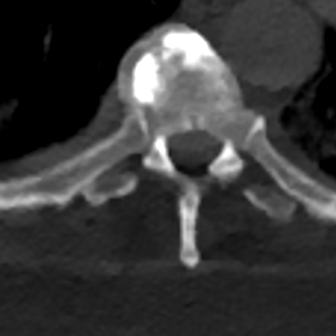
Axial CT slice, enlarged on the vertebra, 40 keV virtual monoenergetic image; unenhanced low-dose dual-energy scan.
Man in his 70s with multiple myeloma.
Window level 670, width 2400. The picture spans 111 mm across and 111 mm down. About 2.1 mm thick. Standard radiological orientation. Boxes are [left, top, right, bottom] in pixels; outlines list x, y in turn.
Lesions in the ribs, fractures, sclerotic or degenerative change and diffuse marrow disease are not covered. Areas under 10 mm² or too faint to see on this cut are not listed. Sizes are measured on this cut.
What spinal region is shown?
Region: thoracic spine.
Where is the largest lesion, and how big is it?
No lytic lesion was outlined on this cut.